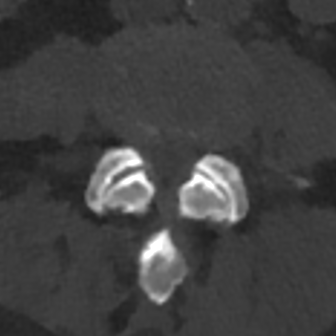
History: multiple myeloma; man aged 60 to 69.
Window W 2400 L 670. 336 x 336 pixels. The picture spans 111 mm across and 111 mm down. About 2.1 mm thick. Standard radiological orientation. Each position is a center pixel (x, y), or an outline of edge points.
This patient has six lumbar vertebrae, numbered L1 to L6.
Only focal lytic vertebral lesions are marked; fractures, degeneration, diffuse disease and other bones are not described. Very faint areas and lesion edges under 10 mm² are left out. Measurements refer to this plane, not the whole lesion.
Transverse CT image centered on the spine, monoenergetic 40 keV image; low-dose, no contrast.
Region: lumbar spine.
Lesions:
No focal lytic lesion is marked on this image.